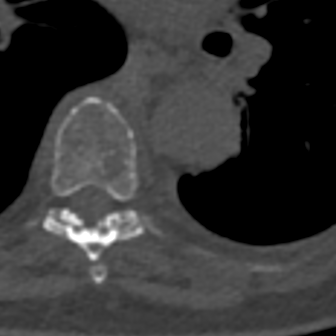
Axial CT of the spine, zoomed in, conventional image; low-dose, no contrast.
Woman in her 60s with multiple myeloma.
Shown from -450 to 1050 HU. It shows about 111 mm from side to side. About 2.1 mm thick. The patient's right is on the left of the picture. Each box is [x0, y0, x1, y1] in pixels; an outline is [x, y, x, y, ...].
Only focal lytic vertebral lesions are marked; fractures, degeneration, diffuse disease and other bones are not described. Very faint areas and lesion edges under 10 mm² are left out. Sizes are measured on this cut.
Thoracic spine.
Recorded lesions:
| Finding | Size | Location |
|---|---|---|
| lytic lesion | 11 x 7 mm, attenuation near 40 HU | [104, 150, 124, 180] |